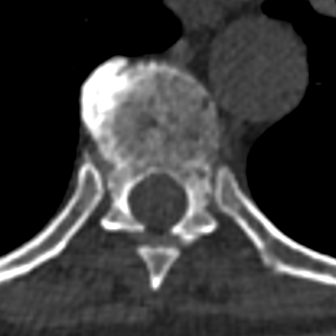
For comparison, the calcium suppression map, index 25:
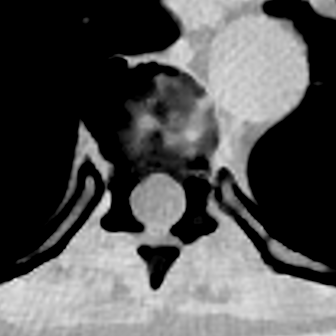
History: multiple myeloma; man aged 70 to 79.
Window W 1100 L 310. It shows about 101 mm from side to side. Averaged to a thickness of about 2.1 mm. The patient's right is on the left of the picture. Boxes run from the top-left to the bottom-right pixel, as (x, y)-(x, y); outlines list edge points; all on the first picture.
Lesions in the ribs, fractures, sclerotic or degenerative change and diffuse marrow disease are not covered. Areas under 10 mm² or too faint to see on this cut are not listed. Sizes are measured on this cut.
Top picture: axial CT of the spine, zoomed in, conventional image; low-dose, no contrast.
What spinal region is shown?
The slice lies in the thoracic spine.
Levels in the slice: T7 and T8.
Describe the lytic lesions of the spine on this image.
No lytic lesion was outlined on this cut.